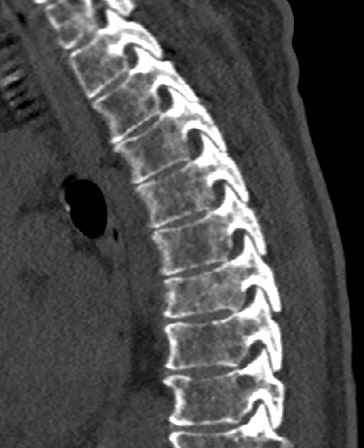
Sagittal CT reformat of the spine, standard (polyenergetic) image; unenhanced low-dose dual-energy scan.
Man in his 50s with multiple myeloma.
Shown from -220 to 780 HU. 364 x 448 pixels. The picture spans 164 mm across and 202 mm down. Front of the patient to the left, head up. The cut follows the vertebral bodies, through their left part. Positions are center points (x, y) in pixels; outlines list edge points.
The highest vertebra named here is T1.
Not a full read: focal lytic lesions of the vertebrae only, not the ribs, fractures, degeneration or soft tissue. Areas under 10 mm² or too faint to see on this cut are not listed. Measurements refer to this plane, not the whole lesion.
Levels shown: T1 to T10.
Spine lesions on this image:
Focal osteolytic lesion, 8 by 7 mm, in 2 parts (size of the first), center (62, 13) and center (68, 33). Focal osteolytic lesion, 17 by 11 mm, at center (89, 69). 19 by 14 mm focal osteolytic lesion, in 2 parts (size of the first), outline (115, 93) (125, 93) (128, 97) (135, 97) (135, 101) (133, 102) (136, 105) (136, 108) (143, 112) (141, 116) (138, 116) (135, 119) (135, 123) (124, 129) (123, 132) (118, 129) (121, 125) (121, 118) (113, 114) (114, 111) (111, 108) (107, 108) (104, 103) (110, 94) and center (149, 103). Focal osteolytic lesion, 23 by 16 mm, outline (156, 129) (160, 129) (163, 135) (161, 144) (158, 147) (167, 156) (177, 156) (175, 158) (159, 160) (155, 163) (156, 166) (151, 166) (141, 144) (139, 143) (133, 146) (128, 146) (127, 144) (128, 142) (136, 142) (139, 138) (148, 138). Focal osteolytic lesion, 20 by 17 mm, outline (175, 173) (182, 173) (188, 176) (184, 181) (186, 188) (185, 192) (183, 194) (177, 192) (173, 195) (177, 199) (176, 203) (183, 207) (185, 205) (183, 199) (191, 199) (194, 206) (192, 209) (182, 210) (174, 214) (167, 214) (166, 209) (170, 206) (168, 204) (158, 204) (158, 200) (155, 197) (154, 186) (169, 178) (174, 178) (176, 176). Focal osteolytic lesion, 18 by 14 mm, in 2 parts (size of the first), center (194, 243) and center (223, 246). Focal osteolytic lesion, 6 by 3 mm, at center (216, 277). 22 by 13 mm focal osteolytic lesion, outline (208, 324) (215, 327) (213, 334) (216, 337) (216, 340) (208, 345) (209, 350) (207, 351) (202, 352) (198, 350) (196, 353) (186, 353) (186, 356) (196, 357) (191, 358) (185, 363) (178, 351) (178, 344) (190, 337) (193, 331) (190, 329) (191, 328) (200, 328). Focal osteolytic lesion, 22 by 16 mm, in 2 parts (size of the first), outline (192, 381) (199, 382) (211, 388) (203, 405) (206, 411) (214, 408) (228, 408) (228, 411) (218, 418) (207, 418) (194, 421) (194, 415) (187, 405) (187, 394) (185, 391) and outline (240, 376) (250, 376) (253, 385) (240, 392) (240, 400) (233, 400) (233, 393) (231, 390) (239, 388) (237, 381). Partly shown focal osteolytic lesion, in 2 parts, center (221, 442) and center (186, 439).
Summary: ten focal osteolytic lesions.